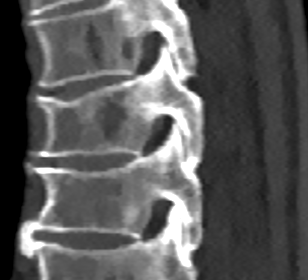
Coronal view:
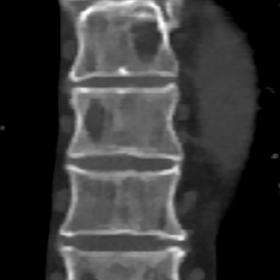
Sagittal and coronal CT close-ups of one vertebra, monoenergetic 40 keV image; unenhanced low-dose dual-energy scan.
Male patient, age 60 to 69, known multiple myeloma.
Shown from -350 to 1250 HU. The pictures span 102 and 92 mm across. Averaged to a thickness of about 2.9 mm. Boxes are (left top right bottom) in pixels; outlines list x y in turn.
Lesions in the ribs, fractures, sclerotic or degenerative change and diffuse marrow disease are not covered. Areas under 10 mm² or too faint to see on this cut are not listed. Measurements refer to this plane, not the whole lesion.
Region: thoracic spine.
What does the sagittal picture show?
Lytic lesion, 14 x 5 mm, outline (89 25 94 27 95 34 100 38 100 58 103 61 101 67 96 65 86 45). Lytic lesion, 7 x 4 mm, at (122 39 133 59). Lytic lesion, 12 x 8 mm, outline (67 108 75 114 79 128 76 134 66 142 58 143 57 124 54 120 58 113). Lytic lesion, 16 x 9 mm, outline (119 92 123 95 121 106 127 116 118 125 115 135 107 139 98 119 101 115 100 111 104 100 112 98).
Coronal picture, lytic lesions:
Lytic lesion, 13 x 10 mm, outline (136 22 152 22 159 32 161 40 150 59 137 57 134 47 135 35 131 31). 14 x 9 mm lytic lesion, outline (90 99 97 99 98 103 112 114 109 126 96 141 84 124 84 116). 7 x 2 mm lytic lesion, at (158 206 165 227). Partly visible lytic lesion, at (81 272 96 279).
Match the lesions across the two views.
Sagittal (98 92 127 139) matches coronal (84 99 112 141); AP 10 mm, transverse 9 mm, craniocaudal 16 mm.